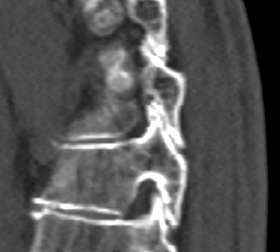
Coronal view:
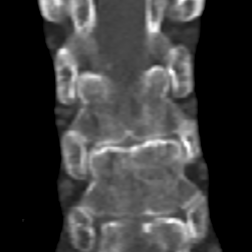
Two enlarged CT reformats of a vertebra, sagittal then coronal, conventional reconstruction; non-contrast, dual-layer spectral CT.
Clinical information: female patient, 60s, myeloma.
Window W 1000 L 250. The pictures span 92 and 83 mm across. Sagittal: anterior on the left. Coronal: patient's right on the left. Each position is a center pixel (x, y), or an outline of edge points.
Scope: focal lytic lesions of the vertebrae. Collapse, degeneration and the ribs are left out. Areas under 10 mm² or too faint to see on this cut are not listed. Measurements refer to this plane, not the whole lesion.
Thoracic spine.
Centered on T7. Neighbors in view: T6, T8 and T9.
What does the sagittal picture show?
Lytic lesion, 8 x 5 mm, at center (122, 119). Lytic lesion, 9 x 5 mm, at center (92, 238).
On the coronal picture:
Lytic lesion, 7 x 4 mm, at center (169, 118).
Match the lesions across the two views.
The lesion at center (122, 119) (sagittal) is the one at center (169, 118) (coronal): 6 mm front to back, 4 mm side to side, 6 mm tall.